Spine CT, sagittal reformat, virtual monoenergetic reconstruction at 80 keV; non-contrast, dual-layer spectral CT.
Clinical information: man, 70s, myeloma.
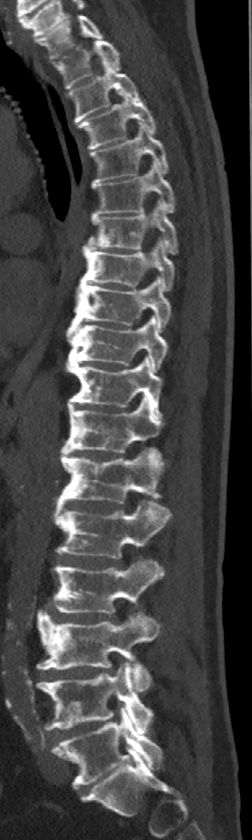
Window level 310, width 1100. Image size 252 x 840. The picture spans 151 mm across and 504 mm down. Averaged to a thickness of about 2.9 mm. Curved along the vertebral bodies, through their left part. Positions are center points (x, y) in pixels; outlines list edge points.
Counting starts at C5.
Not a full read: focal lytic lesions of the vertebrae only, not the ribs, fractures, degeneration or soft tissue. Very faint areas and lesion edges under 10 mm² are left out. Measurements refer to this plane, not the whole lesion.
The image shows C5 to L5.
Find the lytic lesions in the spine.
12 by 8 mm focal osteolytic lesion, at center (71, 59). Focal osteolytic lesion, 12 by 5 mm, at center (117, 163). 8 by 4 mm focal osteolytic lesion, at center (124, 229). Focal osteolytic lesion, 6 by 3 mm, at center (92, 375). Focal osteolytic lesion, 10 by 8 mm, at center (93, 439). Focal osteolytic lesion, 4 by 3 mm, at center (106, 418). Focal osteolytic lesion, 26 by 18 mm, outline (69, 683) (73, 683) (78, 691) (86, 685) (92, 687) (93, 694) (98, 700) (98, 705) (86, 715) (82, 713) (84, 707) (80, 700) (71, 700) (66, 706) (63, 706) (63, 700) (58, 696) (58, 690).
In all, seven focal osteolytic lesions on this image. The largest measures 26 by 18 mm.